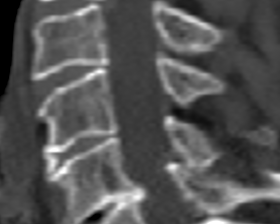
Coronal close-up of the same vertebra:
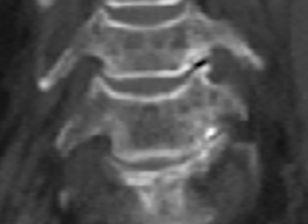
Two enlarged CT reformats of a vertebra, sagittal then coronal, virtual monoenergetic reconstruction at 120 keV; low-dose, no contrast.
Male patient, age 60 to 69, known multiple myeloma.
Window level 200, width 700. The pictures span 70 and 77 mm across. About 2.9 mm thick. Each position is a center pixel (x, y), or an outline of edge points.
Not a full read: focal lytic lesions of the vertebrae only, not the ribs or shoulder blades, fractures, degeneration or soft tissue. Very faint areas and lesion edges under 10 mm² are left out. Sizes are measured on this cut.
Cervical spine.
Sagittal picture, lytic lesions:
0.7 x 0.6 cm focal lytic lesion, at center (72, 121). Focal lytic lesion, 0.7 x 0.3 cm, at center (109, 177).
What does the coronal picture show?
Focal lytic lesion, 1.2 x 0.6 cm, at center (153, 133).
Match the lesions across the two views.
Sagittal center (72, 121) matches coronal center (153, 133); AP 7 mm, transverse 11 mm, craniocaudal 6 mm.